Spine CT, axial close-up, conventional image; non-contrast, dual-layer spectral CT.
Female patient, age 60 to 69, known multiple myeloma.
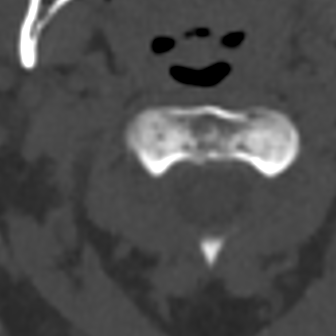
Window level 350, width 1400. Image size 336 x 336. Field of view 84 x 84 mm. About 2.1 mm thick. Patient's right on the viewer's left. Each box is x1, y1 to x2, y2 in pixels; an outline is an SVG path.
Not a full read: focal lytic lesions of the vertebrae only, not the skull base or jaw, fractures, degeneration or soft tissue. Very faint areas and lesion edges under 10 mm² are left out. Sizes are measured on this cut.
The slice passes through C2.
Findings:
[{"label": "lytic lesion", "size": "11 x 4 mm", "location": "x1=191 y1=114 x2=235 y2=132"}]